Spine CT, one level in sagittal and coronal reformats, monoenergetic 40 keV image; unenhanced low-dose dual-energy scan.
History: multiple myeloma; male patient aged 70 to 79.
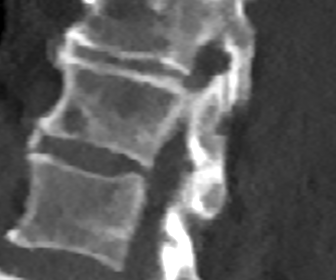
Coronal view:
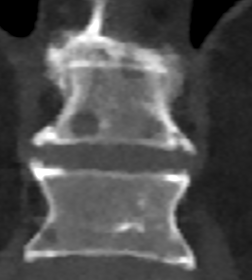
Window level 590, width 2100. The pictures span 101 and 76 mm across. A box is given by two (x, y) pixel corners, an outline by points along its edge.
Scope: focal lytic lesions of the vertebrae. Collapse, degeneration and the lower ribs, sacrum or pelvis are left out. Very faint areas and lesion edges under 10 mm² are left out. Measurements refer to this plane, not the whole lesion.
Region: thoracic and lumbar spine.
The pictures are centered on T12. Neighbors in view: T11 and L1.
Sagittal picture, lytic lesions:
[{"label": "lytic lesion", "size": "partly visible", "location": "(105, 0)-(156, 21)"},
{"label": "lytic lesion", "size": "10 x 6 mm", "location": "(63, 106)-(87, 137)"},
{"label": "lytic lesion", "size": "12 x 9 mm", "location": "outline (125, 80) (138, 87) (147, 86) (148, 91) (137, 102) (136, 110) (122, 116) (115, 110) (112, 100) (130, 90) (129, 87) (119, 86)"}]
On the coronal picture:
[{"label": "lytic lesion", "size": "9 x 8 mm", "location": "(70, 109)-(98, 136)"},
{"label": "lytic lesion", "size": "5 x 3 mm", "location": "(44, 229)-(55, 242)"}]
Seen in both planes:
The lesion at (63, 106)-(87, 137) (sagittal) is the one at (70, 109)-(98, 136) (coronal): 7 mm front to back, 8 mm side to side, 9 mm tall.